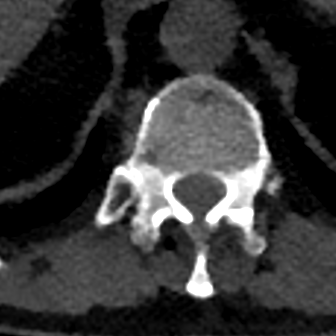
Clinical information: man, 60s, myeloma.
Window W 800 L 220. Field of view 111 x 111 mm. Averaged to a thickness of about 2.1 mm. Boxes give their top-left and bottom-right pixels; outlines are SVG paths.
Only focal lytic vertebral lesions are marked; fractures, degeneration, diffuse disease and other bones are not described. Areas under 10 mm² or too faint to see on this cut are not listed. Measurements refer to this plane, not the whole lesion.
Spine CT, axial close-up, 40 keV virtual monoenergetic image; unenhanced low-dose dual-energy scan.
The slice lies in the thoracic spine.
The slice cuts parts of T11 and T12.
Vertebra: x1=128 y1=75 x2=270 y2=252.
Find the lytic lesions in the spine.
8 x 6 mm osteolytic lesion, at x1=140 y1=143 x2=163 y2=164.